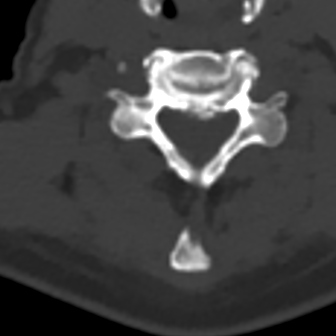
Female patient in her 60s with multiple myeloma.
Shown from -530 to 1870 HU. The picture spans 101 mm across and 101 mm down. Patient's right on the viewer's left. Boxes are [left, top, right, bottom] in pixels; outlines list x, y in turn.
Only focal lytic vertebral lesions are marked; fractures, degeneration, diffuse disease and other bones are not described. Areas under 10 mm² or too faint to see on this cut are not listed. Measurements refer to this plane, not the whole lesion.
Spine CT, axial close-up, monoenergetic 40 keV image; unenhanced low-dose dual-energy scan.
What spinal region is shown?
Region: cervical spine.
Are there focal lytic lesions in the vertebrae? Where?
No lytic lesion is recorded on this cut.